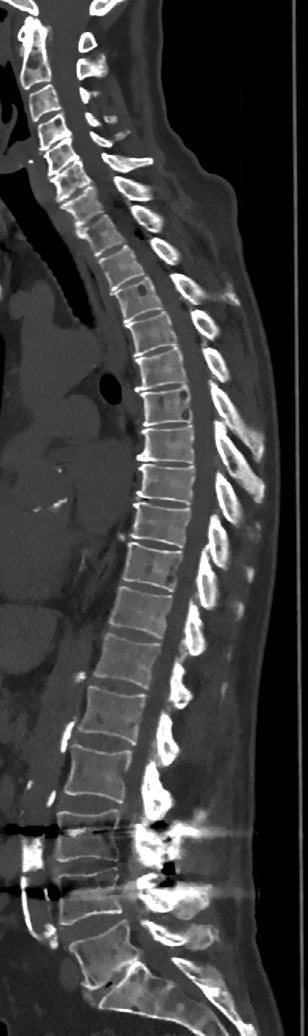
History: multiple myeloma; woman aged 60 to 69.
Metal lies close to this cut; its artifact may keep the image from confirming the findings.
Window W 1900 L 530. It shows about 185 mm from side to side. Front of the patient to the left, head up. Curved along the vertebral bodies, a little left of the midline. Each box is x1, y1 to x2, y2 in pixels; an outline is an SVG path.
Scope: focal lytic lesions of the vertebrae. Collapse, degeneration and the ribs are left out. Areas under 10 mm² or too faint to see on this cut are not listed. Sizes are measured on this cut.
Spine CT, sagittal reformat, monoenergetic 40 keV image; unenhanced low-dose dual-energy scan.
Vertebrae in view: C1 to L5.
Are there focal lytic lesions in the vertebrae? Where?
9 x 8 mm focal osteolytic lesion, at x1=27 y1=55 x2=39 y2=69. Focal osteolytic lesion, 5 x 3 mm, at x1=55 y1=120 x2=60 y2=126. Focal osteolytic lesion, 6 x 4 mm, at x1=61 y1=179 x2=68 y2=185. Focal osteolytic lesion, 10 x 6 mm, at x1=88 y1=229 x2=101 y2=243. Focal osteolytic lesion, 7 x 5 mm, at x1=138 y1=285 x2=146 y2=294. 7 x 3 mm focal osteolytic lesion, at x1=158 y1=395 x2=163 y2=406. 6 x 5 mm focal osteolytic lesion, at x1=180 y1=390 x2=187 y2=399. 6 x 4 mm focal osteolytic lesion, at x1=182 y1=409 x2=188 y2=419. Focal osteolytic lesion, 6 x 4 mm, at x1=144 y1=565 x2=152 y2=573. Focal osteolytic lesion, 6 x 5 mm, at x1=165 y1=575 x2=173 y2=583. Focal osteolytic lesion, 8 x 6 mm, at x1=114 y1=613 x2=125 y2=624. Focal osteolytic lesion, 8 x 5 mm, at x1=75 y1=762 x2=82 y2=773. 11 x 4 mm focal osteolytic lesion, at x1=79 y1=948 x2=88 y2=964. Focal osteolytic lesion, 6 x 3 mm, at x1=111 y1=949 x2=117 y2=957.
In all, 14 focal osteolytic lesions on this image.